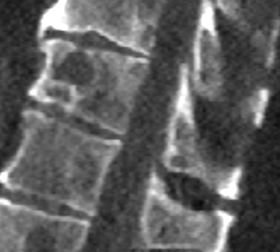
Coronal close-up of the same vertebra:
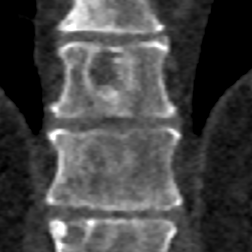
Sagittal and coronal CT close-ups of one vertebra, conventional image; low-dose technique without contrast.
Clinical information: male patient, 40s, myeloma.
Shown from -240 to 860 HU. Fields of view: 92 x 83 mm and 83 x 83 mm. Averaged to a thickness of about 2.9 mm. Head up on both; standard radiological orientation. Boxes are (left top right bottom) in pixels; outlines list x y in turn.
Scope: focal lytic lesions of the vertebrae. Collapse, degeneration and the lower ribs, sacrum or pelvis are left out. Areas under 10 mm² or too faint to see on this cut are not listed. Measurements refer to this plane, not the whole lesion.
Thoracic and lumbar spine.
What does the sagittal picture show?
[{"label": "osteolytic lesion", "size": "6 x 3 mm", "location": "(47 88 66 97)"},
{"label": "osteolytic lesion", "size": "13 x 11 mm", "location": "(55 52 93 84)"},
{"label": "osteolytic lesion", "size": "11 x 6 mm", "location": "(79 160 96 191)"},
{"label": "osteolytic lesion", "size": "partly visible", "location": "(26 227 54 251)"}]
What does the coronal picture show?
[{"label": "osteolytic lesion", "size": "12 x 7 mm", "location": "(91 52 113 84)"},
{"label": "osteolytic lesion", "size": "5 x 3 mm", "location": "(91 173 102 187)"}]
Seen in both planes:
The lesion at (55 52 93 84) (sagittal) is the one at (91 52 113 84) (coronal): 13 mm front to back, 7 mm side to side, 11 mm tall.
The lesion at (79 160 96 191) (sagittal) is the one at (91 173 102 187) (coronal): 6 mm front to back, 4 mm side to side, 10 mm tall.